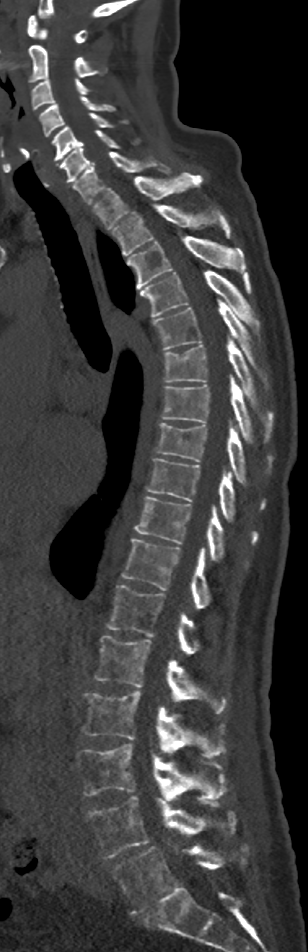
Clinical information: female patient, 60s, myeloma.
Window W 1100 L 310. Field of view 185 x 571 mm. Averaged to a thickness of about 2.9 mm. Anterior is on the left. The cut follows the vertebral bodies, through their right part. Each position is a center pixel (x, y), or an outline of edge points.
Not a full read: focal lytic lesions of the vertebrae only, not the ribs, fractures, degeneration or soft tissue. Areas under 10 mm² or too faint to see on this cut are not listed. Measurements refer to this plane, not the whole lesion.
Sagittal CT reformat of the spine, conventional image; non-contrast, dual-layer spectral CT.
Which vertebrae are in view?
The image shows C1 to L5.
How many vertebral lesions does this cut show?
Nine lytic lesions.
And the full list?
- 12 x 9 mm lytic lesion, at center (152, 260).
- 8 x 6 mm lytic lesion, at center (191, 333).
- 5 x 3 mm lytic lesion, at center (176, 408).
- 5 x 4 mm lytic lesion, at center (186, 436).
- 7 x 5 mm lytic lesion, at center (186, 488).
- 11 x 9 mm lytic lesion, at center (144, 621).
- 9 x 6 mm lytic lesion, in 2 parts (size of the first), center (123, 651) and center (109, 643).
- 22 x 14 mm lytic lesion, in 2 parts (size of the first), center (93, 771) and center (113, 777).
- 8 x 6 mm lytic lesion, at center (98, 822).